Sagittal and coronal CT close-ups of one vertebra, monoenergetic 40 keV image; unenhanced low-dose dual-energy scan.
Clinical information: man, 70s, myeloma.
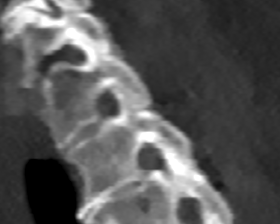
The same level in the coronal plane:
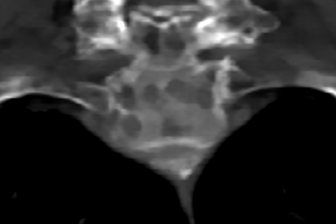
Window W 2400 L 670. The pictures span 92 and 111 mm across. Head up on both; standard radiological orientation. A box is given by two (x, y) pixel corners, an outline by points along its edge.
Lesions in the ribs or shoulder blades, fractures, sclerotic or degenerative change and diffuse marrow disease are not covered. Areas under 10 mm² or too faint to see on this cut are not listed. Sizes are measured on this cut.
Cervical and thoracic spine.
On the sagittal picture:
- Osteolytic lesion, 16 mm, at (52, 70)-(79, 116).
- Osteolytic lesion, 6 mm, at (137, 197)-(149, 212).
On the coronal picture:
Osteolytic lesion, 8 mm, at (144, 31)-(158, 53).
Osteolytic lesion, 8 mm, seen as 2 separate areas, of which the first was measured, (121, 115)-(140, 136) and (121, 84)-(134, 109).
Osteolytic lesion, 16 mm, seen as 2 separate areas, of which the first was measured, outline (210, 71) (214, 72) (214, 82) (211, 85) (214, 102) (210, 108) (188, 103) (179, 98) (179, 92) (169, 90) (171, 83) (175, 80) (180, 81) (186, 89) (198, 89) (207, 81) (206, 75) and (146, 85)-(156, 97).
Osteolytic lesion, 6 mm, at (162, 118)-(180, 135).